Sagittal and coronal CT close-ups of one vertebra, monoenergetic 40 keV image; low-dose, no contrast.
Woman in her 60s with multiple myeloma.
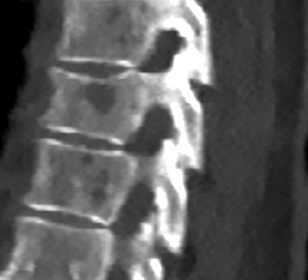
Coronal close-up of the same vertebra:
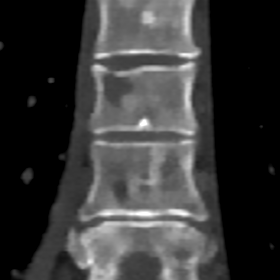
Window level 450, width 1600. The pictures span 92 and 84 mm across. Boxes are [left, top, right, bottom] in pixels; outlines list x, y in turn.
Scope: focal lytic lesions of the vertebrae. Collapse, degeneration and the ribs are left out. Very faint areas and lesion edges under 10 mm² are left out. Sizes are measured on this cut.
Region: thoracic spine.
Centered on T8. Neighbors in view: T7, T9 and T10.
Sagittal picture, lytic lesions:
12 mm focal lytic lesion, at [79, 83, 114, 114].
5 mm focal lytic lesion, at [92, 189, 104, 205].
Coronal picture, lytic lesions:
10 mm focal lytic lesion, at [104, 73, 132, 106].
7 mm focal lytic lesion, at [110, 179, 129, 201].
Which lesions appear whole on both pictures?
Sagittal [79, 83, 114, 114] matches coronal [104, 73, 132, 106]; AP 11 mm, transverse 8 mm, craniocaudal 10 mm.
The lesion at [92, 189, 104, 205] (sagittal) is the one at [110, 179, 129, 201] (coronal): 4 mm front to back, 6 mm side to side, 7 mm tall.